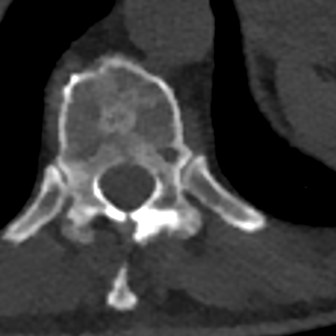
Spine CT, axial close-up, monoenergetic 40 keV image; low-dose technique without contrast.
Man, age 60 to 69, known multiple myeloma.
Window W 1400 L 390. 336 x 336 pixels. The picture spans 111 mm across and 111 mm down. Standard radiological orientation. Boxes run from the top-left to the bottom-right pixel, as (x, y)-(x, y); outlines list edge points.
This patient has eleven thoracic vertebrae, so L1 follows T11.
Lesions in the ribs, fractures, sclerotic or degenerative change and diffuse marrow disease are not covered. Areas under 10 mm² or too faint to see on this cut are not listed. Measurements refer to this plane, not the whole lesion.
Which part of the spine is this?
The slice lies in the thoracic spine.
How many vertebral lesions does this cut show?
One focal lytic lesion.
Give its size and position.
- Focal lytic lesion, 8 by 5 mm, at (157, 147)-(179, 161).